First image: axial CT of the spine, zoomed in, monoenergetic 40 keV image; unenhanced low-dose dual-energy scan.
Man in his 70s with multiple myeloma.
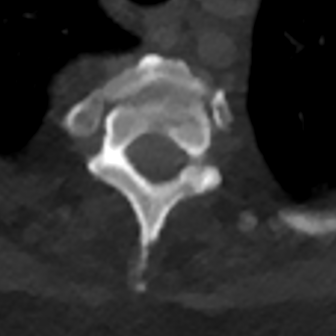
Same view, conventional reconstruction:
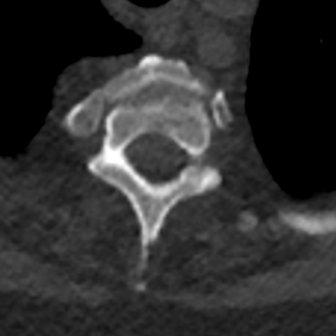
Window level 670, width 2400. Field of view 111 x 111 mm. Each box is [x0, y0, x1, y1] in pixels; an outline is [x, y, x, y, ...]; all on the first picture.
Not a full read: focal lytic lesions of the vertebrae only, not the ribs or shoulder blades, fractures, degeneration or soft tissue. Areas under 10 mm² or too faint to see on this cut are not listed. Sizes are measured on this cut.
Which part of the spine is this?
Thoracic spine.
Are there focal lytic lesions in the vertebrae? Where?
No focal lytic lesion is marked on this image.